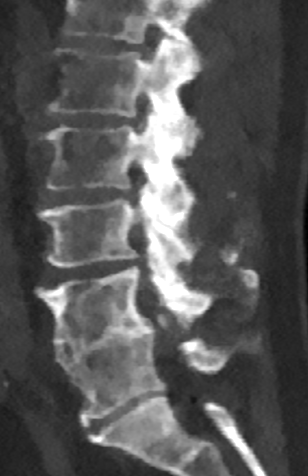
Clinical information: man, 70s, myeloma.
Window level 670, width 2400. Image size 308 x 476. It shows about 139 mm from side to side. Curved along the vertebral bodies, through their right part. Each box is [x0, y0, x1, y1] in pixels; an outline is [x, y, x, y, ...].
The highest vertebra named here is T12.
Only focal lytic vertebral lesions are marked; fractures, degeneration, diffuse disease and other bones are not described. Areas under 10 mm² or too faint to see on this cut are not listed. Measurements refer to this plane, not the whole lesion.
Sagittal CT reformat of the spine, virtual monoenergetic reconstruction at 40 keV; unenhanced low-dose dual-energy scan.
Vertebrae in view: T12 to L5.
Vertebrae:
T12: [62, 0, 206, 55]
L1: [49, 39, 198, 155]
L2: [47, 111, 194, 227]
L3: [39, 184, 237, 284]
L4: [36, 260, 259, 352]
L5: [58, 328, 251, 422]
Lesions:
Lytic lesion, 8 x 5 mm, at [60, 53, 76, 63]. Lytic lesion, 13 x 5 mm, at [63, 132, 73, 160]. Lytic lesion, 6 x 4 mm, at [86, 356, 96, 368].
Total: three lytic lesions. The largest measures 13 x 5 mm.